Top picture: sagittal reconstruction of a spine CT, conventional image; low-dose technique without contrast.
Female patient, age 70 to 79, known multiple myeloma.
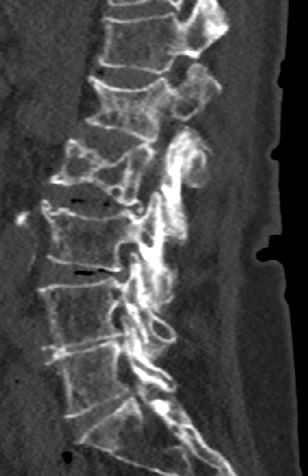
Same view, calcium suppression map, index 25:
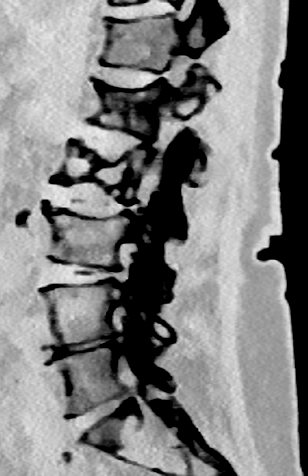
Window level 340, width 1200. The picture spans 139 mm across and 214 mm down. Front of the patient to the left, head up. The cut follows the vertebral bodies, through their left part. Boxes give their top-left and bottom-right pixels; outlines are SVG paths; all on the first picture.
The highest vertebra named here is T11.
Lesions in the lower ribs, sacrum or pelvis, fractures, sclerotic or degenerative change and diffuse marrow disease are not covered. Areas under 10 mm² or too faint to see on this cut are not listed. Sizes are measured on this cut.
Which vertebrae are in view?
The image shows T11 to L5.
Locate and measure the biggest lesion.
3.1 x 1.8 cm focal osteolytic lesion, outline M59 216H64L68 221L65 227L68 230L77 229L81 231L87 228L96 234H99L109 221L115 220L116 223L112 228L113 237L102 246L92 240L88 249L82 243L70 245L64 242L60 253L56 255L55 252L59 249L61 242V227L57 223Z.
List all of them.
- 0.6 x 0.4 cm focal osteolytic lesion, at x1=122 y1=31 x2=133 y2=40.
- 0.7 x 0.3 cm focal osteolytic lesion, at x1=100 y1=116 x2=115 y2=123.
- 0.8 x 0.4 cm focal osteolytic lesion, at x1=181 y1=100 x2=197 y2=113.
- 1.4 x 0.8 cm focal osteolytic lesion, in 2 parts (size of the first), outline M120 164H125V167L119 172V178L116 182H105L104 179L98 176L99 171L110 169Z and x1=68 y1=156 x2=88 y2=176.
- 3.1 x 1.8 cm focal osteolytic lesion, outline M59 216H64L68 221L65 227L68 230L77 229L81 231L87 228L96 234H99L109 221L115 220L116 223L112 228L113 237L102 246L92 240L88 249L82 243L70 245L64 242L60 253L56 255L55 252L59 249L61 242V227L57 223Z.
- 2.7 x 2.2 cm focal osteolytic lesion, outline M85 288L88 289L89 296L92 299L95 298V295H99V303L94 306L97 312L99 327L94 333L84 335L80 341H68L55 317L57 313L55 305L61 296L57 291L53 298L50 294L53 291L61 290L74 299L79 297L81 291Z.
- 0.6 x 0.3 cm focal osteolytic lesion, at x1=157 y1=325 x2=167 y2=336.